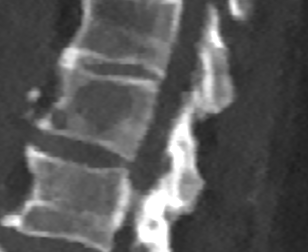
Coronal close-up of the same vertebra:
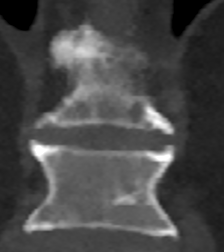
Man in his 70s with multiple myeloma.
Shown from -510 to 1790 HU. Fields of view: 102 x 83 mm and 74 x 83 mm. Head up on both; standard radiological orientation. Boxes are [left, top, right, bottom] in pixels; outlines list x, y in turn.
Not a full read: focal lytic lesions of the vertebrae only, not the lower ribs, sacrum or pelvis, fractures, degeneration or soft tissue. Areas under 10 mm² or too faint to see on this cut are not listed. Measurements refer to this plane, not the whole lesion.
Sagittal and coronal CT close-ups of one vertebra, monoenergetic 40 keV image; unenhanced low-dose dual-energy scan.
The pictures show the thoracic and lumbar spine.
Centered on T12. Also in view: T10, T11 and L1.
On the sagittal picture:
Partly shown osteolytic lesion, outline [99, 0, 118, 1, 119, 7, 128, 17, 127, 21, 119, 24, 97, 14, 96, 4]. 6 mm osteolytic lesion, at [52, 111, 66, 128].
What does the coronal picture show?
5 mm osteolytic lesion, at [76, 103, 87, 116]. 5 mm osteolytic lesion, at [128, 105, 140, 120].
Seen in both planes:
The lesion at [52, 111, 66, 128] (sagittal) is the one at [128, 105, 140, 120] (coronal): 5 mm front to back, 4 mm side to side, 6 mm tall.